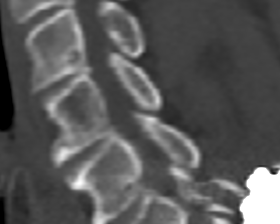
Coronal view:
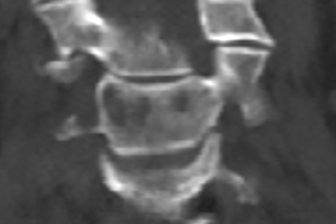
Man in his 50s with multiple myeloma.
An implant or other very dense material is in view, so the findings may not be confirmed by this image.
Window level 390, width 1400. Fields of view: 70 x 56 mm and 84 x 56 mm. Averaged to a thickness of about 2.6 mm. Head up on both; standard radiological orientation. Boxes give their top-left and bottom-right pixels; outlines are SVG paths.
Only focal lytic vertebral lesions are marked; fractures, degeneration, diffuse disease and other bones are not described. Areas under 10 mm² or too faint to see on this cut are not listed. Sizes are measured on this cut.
Two enlarged CT reformats of a vertebra, sagittal then coronal, conventional reconstruction; low-dose, no contrast.
The pictures show the cervical spine.
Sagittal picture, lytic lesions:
Focal lytic lesion, 0.9 x 0.6 cm, at x1=63 y1=89 x2=86 y2=124.
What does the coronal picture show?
Focal lytic lesion, 1.3 x 0.9 cm, at x1=103 y1=88 x2=148 y2=125.
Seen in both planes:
The lesion at x1=63 y1=89 x2=86 y2=124 (sagittal) is the one at x1=103 y1=88 x2=148 y2=125 (coronal): 6 mm front to back, 11 mm side to side, 9 mm tall.